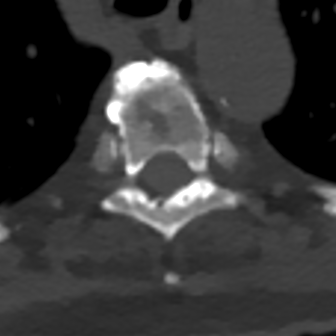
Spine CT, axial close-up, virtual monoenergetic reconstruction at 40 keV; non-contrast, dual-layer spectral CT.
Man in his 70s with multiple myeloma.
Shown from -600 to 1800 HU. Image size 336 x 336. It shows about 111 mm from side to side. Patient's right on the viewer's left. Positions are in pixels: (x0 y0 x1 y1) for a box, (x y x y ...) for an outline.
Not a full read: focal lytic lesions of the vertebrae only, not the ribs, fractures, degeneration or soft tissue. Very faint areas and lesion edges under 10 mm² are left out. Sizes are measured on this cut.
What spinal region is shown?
Region: thoracic spine.
The slice passes through T5.
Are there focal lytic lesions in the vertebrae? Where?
- Focal osteolytic lesion, 15 x 7 mm, outline (139 100 166 116 169 130 165 137 153 131 152 125 147 120 138 119 137 103).